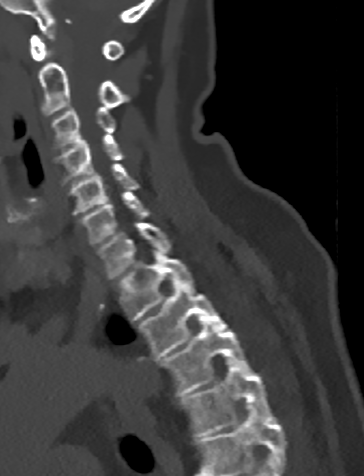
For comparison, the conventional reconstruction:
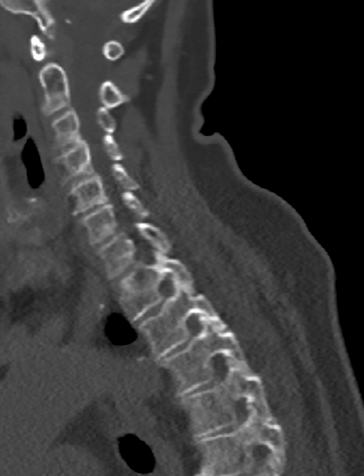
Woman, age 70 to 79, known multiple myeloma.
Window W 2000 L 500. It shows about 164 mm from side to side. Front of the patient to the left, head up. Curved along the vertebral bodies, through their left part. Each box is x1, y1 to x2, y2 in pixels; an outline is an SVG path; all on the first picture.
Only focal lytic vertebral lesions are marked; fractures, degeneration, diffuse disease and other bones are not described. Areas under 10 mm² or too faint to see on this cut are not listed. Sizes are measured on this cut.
Top picture: spine CT, sagittal reformat, virtual monoenergetic reconstruction at 40 keV; low-dose technique without contrast.
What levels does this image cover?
Vertebrae in view: C1 to T5.
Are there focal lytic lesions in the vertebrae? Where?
- 10 x 7 mm osteolytic lesion, at x1=46 y1=70 x2=63 y2=90.